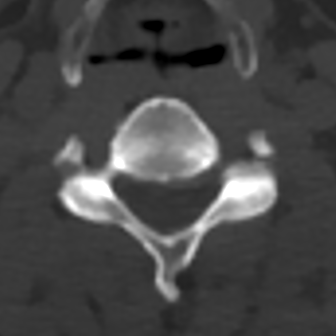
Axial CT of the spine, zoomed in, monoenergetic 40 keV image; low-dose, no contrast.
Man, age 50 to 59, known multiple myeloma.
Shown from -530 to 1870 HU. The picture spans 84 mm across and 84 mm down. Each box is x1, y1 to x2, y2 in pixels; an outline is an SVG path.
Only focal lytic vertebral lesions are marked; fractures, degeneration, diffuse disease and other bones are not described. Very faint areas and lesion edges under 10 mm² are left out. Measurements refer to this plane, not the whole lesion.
The slice lies in the cervical spine.
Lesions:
No lytic lesion is recorded on this cut.